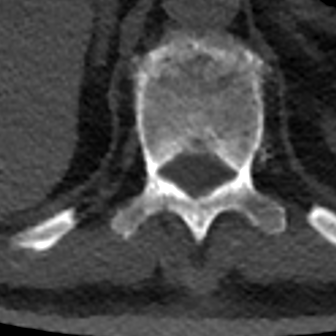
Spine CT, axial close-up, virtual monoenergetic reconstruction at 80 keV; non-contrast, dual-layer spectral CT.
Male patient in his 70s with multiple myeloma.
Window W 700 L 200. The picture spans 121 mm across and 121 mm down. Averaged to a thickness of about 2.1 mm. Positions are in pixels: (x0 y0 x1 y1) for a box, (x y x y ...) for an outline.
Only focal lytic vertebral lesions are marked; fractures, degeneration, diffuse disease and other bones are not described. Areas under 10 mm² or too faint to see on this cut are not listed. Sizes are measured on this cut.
Region: thoracic spine.
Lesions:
[{"label": "osteolytic lesion", "size": "7 by 5 mm", "location": "(217 74 232 90)"}]